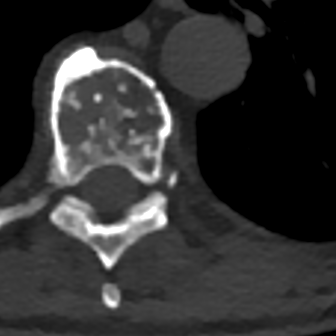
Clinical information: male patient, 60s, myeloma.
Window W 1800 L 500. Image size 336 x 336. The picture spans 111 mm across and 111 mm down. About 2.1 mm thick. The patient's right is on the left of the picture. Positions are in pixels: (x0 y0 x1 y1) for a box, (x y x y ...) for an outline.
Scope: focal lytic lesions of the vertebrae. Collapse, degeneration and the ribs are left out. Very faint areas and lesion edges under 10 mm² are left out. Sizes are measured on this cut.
Spine CT, axial close-up, 40 keV virtual monoenergetic image; low-dose technique without contrast.
Thoracic spine.
Vertebra: (52 47 172 268).
Lesions:
34 x 24 mm focal osteolytic lesion, seen as 2 separate areas, of which the first was measured, outline (108 69 115 75 124 71 136 77 149 90 154 102 146 110 159 115 160 122 154 133 139 134 130 129 124 139 117 126 124 118 135 118 138 111 121 105 113 96 104 108 104 116 87 125 88 137 77 146 70 146 62 141 58 127 61 104 65 101 79 109 81 103 70 86) and (141 159 154 170).
Total: one focal osteolytic lesion.